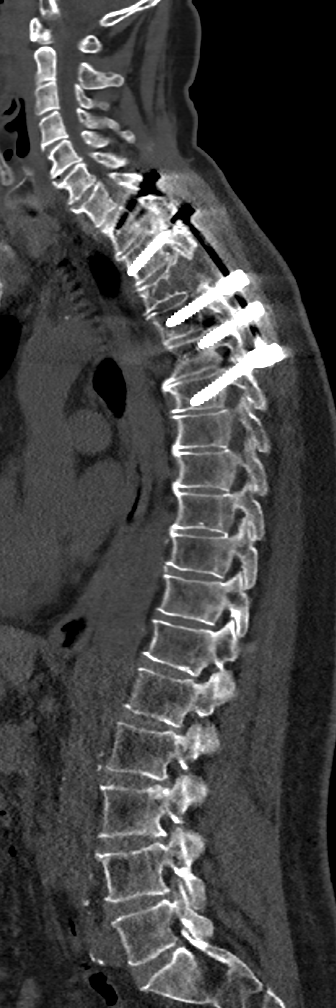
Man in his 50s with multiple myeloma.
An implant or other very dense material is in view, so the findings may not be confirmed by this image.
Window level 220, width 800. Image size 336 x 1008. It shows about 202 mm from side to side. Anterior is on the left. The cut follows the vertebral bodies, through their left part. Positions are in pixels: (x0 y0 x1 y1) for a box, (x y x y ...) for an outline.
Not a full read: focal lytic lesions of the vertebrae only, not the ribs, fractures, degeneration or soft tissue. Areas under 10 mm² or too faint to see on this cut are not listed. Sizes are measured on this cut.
Sagittal reconstruction of a spine CT, conventional reconstruction; unenhanced low-dose dual-energy scan.
Vertebrae in view: C1 to L5.
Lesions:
0.5 x 0.3 cm focal osteolytic lesion, at (54 152 59 160). 0.6 x 0.3 cm focal osteolytic lesion, at (70 172 79 178). 0.8 x 0.5 cm focal osteolytic lesion, at (117 234 125 246). 2.2 x 1.4 cm focal osteolytic lesion, outline (173 270 183 280 185 289 181 291 176 290 173 293 166 291 162 298 159 299 150 296 150 290 150 292 153 294 158 287 158 282 161 279 165 280 168 284 171 282 171 272). Focal osteolytic lesion, 1.2 x 0.5 cm, at (182 544 194 562). Focal osteolytic lesion, 1.2 x 0.4 cm, at (174 583 186 599). Focal osteolytic lesion, 0.4 x 0.3 cm, at (208 596 214 601). 1.0 x 0.7 cm focal osteolytic lesion, at (217 643 229 657). 2.0 x 1.2 cm focal osteolytic lesion, outline (161 691 166 691 170 694 176 695 176 700 171 701 168 697 164 697 162 705 158 706 157 710 154 712 149 711 144 705 145 700 143 699 143 697 147 695 147 703 149 705 154 706 158 701 151 696). Focal osteolytic lesion, 1.0 x 0.8 cm, at (116 806 128 822). Focal osteolytic lesion, 0.5 x 0.4 cm, at (170 805 176 811). Focal osteolytic lesion, 2.0 x 1.2 cm, seen as 2 separate areas, of which the first was measured, (109 860 129 890) and (150 860 154 868).
Summary: twelve focal osteolytic lesions. The largest measures 2.2 x 1.4 cm.